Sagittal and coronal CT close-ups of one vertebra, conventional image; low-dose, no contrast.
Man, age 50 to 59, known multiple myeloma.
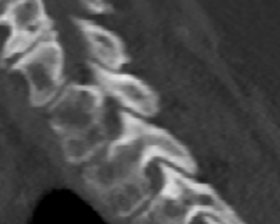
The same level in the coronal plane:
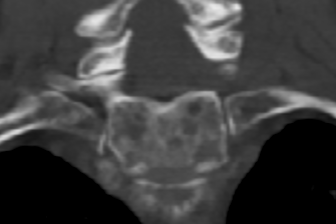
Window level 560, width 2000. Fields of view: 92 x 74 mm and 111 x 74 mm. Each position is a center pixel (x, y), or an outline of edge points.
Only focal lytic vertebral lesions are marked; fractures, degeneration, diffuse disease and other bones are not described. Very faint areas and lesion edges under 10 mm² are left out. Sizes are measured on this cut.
Cervical and thoracic spine.
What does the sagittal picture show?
- 1.0 x 0.4 cm focal lytic lesion, outline (33, 64) (40, 64) (49, 87) (47, 90) (38, 88) (31, 70).
- 1.0 x 0.6 cm focal lytic lesion, outline (69, 107) (80, 109) (89, 117) (89, 122) (83, 125) (65, 122) (61, 114).
- 0.5 x 0.4 cm focal lytic lesion, at center (94, 136).
- 1.6 x 0.6 cm focal lytic lesion, in 2 parts (size of the first), outline (125, 151) (138, 152) (135, 160) (127, 166) (127, 170) (116, 172) (107, 181) (101, 180) (97, 173) (99, 168) (107, 162) (117, 163) (119, 156) and center (117, 200).
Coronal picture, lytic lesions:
0.8 x 0.6 cm focal lytic lesion, at center (131, 129).
0.6 x 0.3 cm focal lytic lesion, at center (174, 142).
0.9 x 0.6 cm focal lytic lesion, in 4 parts (size of the first), outline (202, 142) (218, 142) (219, 145) (216, 148) (220, 151) (220, 156) (207, 157) (199, 161) (194, 155), center (211, 122), center (191, 127) and center (193, 108).
1.1 x 0.5 cm focal lytic lesion, outline (162, 187) (186, 189) (191, 192) (191, 196) (182, 201) (161, 199) (158, 190).
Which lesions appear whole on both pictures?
Sagittal center (75, 116) matches coronal center (131, 129); AP 9 mm, transverse 7 mm, craniocaudal 7 mm.